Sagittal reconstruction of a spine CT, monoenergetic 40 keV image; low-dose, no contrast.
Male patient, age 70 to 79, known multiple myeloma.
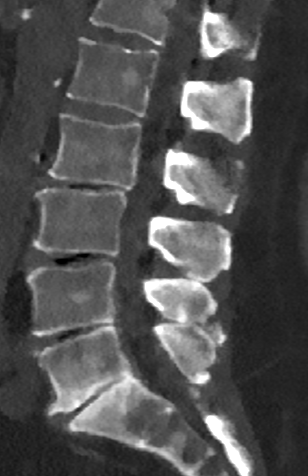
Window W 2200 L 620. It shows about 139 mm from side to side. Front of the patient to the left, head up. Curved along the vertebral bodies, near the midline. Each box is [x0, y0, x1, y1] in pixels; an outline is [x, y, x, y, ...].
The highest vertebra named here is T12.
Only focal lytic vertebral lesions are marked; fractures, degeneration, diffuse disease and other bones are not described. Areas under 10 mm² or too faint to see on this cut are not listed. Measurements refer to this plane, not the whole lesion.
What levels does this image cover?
Vertebrae in view: T12 to L5.
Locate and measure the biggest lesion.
No lytic lesion is recorded on this cut.